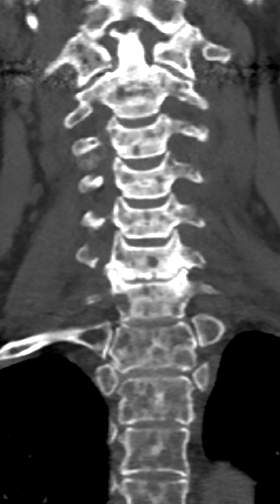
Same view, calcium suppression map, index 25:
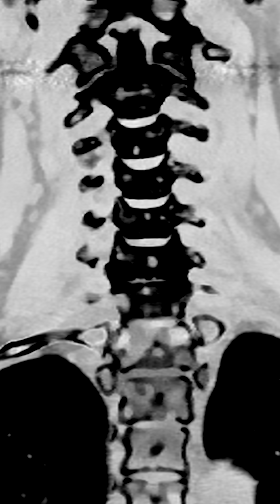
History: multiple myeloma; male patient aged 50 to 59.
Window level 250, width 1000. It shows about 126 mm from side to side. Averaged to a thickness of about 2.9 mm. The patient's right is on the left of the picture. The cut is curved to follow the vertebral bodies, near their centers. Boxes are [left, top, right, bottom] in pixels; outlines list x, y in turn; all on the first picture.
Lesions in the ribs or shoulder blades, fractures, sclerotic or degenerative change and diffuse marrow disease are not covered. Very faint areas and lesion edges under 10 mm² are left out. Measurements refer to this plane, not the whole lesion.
Top picture: coronal reconstruction of a spine CT, standard (polyenergetic) image; low-dose, no contrast.
Vertebrae in view: C1 to T4.
Recorded lesions:
8 by 5 mm osteolytic lesion, at [116, 88, 134, 98]. 5 by 4 mm osteolytic lesion, at [148, 256, 157, 266]. 10 by 6 mm osteolytic lesion, at [114, 294, 130, 313]; mean about 70 HU. 5 by 4 mm osteolytic lesion, at [171, 303, 179, 313]. Osteolytic lesion, 8 by 4 mm, at [117, 334, 128, 347]. Osteolytic lesion, 6 by 3 mm, at [152, 349, 164, 355]. Osteolytic lesion, 12 by 8 mm, seen as 2 separate areas, of which the first was measured, [169, 329, 191, 345] and [175, 352, 191, 363]; mean about 100 HU. 17 by 10 mm osteolytic lesion, seen as 3 separate areas, of which the first was measured, [165, 387, 187, 420], outline [127, 382, 132, 383, 134, 386, 133, 391, 138, 394, 139, 397, 146, 394, 147, 387, 151, 386, 153, 393, 147, 399, 148, 406, 136, 405, 135, 397, 130, 400, 130, 403, 126, 403, 129, 400, 122, 387, 118, 385] and [125, 406, 132, 416]; mean about 110 HU. 28 by 17 mm osteolytic lesion, outline [178, 431, 183, 437, 179, 451, 182, 467, 175, 468, 161, 464, 142, 464, 137, 467, 129, 467, 134, 448, 131, 445, 133, 437, 154, 436, 156, 443, 149, 447, 148, 456, 155, 457, 166, 448, 165, 443, 169, 435]; mean about 90 HU. Partly visible osteolytic lesion, seen as 2 separate areas, [162, 486, 181, 503] and [133, 494, 149, 503]; mean about 60 HU.
Summary: ten osteolytic lesions.